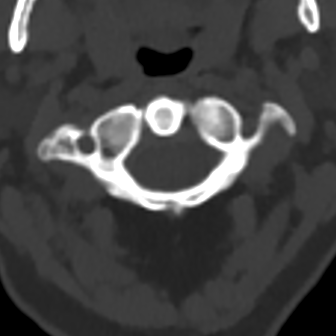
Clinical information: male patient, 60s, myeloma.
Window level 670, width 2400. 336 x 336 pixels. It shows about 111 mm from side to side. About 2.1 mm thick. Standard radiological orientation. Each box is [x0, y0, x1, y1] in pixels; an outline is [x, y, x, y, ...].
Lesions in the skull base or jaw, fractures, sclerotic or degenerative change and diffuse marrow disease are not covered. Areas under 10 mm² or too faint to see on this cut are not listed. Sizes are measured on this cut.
Axial CT slice, enlarged on the vertebra, virtual monoenergetic reconstruction at 40 keV; low-dose technique without contrast.
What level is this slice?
Levels in the slice: C1 and C2.
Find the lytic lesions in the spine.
No focal lytic lesion is marked on this image.